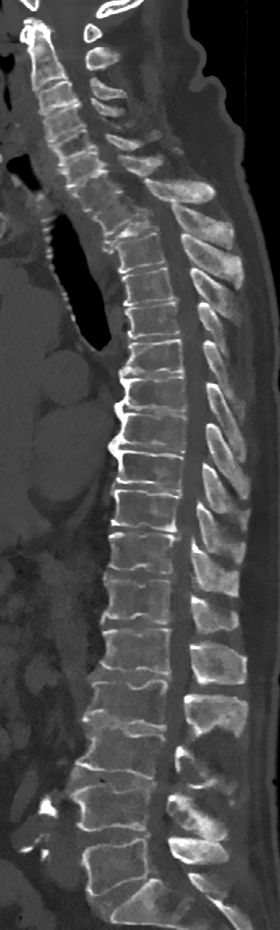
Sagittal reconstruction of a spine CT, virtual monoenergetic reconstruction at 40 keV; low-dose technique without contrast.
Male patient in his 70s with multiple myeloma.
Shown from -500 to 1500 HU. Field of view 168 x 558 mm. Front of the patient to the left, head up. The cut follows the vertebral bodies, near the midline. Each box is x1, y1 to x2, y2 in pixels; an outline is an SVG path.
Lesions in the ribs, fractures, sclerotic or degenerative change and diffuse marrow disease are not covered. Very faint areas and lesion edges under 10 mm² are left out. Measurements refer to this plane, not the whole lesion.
Levels shown: C1 to L5.
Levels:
C1: x1=20 y1=18 x2=101 y2=43; C2: x1=27 y1=20 x2=119 y2=91; C3: x1=37 y1=77 x2=125 y2=114; C4: x1=43 y1=98 x2=122 y2=141; C5: x1=50 y1=125 x2=119 y2=166; C6: x1=58 y1=134 x2=157 y2=187; C7: x1=73 y1=149 x2=180 y2=211; T1: x1=94 y1=179 x2=213 y2=235; T2: x1=103 y1=204 x2=233 y2=252; T3: x1=115 y1=233 x2=242 y2=287; T4: x1=121 y1=268 x2=233 y2=315; T5: x1=125 y1=302 x2=224 y2=351; T6: x1=120 y1=340 x2=244 y2=416; T7: x1=116 y1=374 x2=246 y2=461; T8: x1=112 y1=406 x2=249 y2=498; T9: x1=108 y1=443 x2=249 y2=530; T10: x1=111 y1=489 x2=245 y2=563; T11: x1=108 y1=533 x2=238 y2=596; T12: x1=102 y1=576 x2=237 y2=633; L1: x1=100 y1=628 x2=246 y2=684; L2: x1=84 y1=680 x2=247 y2=735; L3: x1=76 y1=727 x2=232 y2=793; L4: x1=71 y1=784 x2=226 y2=840; L5: x1=82 y1=837 x2=227 y2=896
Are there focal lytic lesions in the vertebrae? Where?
| Label | Size on this cut | Position |
|---|---|---|
| osteolytic lesion | 17 x 9 mm | x1=63 y1=133 x2=84 y2=154 |
| osteolytic lesion | 11 x 6 mm | x1=131 y1=421 x2=141 y2=438 |
| osteolytic lesion | 12 x 7 mm | x1=123 y1=454 x2=139 y2=466 |
| osteolytic lesion | 19 x 10 mm | x1=180 y1=757 x2=203 y2=783 |